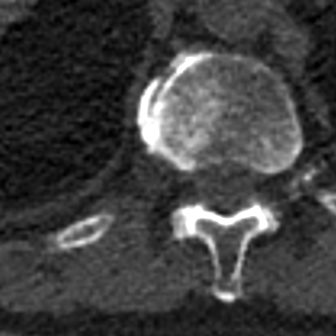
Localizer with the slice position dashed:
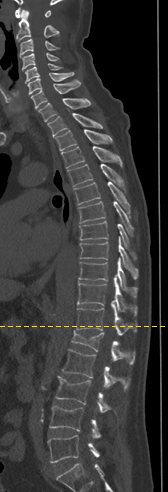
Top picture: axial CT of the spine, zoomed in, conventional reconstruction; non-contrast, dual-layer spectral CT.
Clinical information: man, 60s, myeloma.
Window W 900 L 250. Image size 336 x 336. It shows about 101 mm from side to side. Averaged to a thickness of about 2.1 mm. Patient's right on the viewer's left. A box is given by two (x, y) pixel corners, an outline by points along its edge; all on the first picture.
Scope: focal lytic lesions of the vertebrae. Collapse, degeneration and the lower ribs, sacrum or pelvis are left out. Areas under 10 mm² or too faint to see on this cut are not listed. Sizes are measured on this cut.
The slice cuts parts of T12 and L1.
Lesions:
No lytic lesion is recorded on this cut.